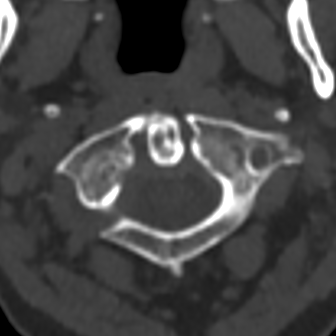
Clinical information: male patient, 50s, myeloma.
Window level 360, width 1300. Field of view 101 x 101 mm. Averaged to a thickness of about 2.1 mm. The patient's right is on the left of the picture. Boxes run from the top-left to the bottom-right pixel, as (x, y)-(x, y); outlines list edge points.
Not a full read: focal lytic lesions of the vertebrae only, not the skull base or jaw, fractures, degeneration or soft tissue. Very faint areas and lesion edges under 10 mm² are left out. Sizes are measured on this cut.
Spine CT, axial close-up, conventional image; non-contrast, dual-layer spectral CT.
Levels in the slice: C1 and C2.
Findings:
No lytic lesion was outlined on this cut.